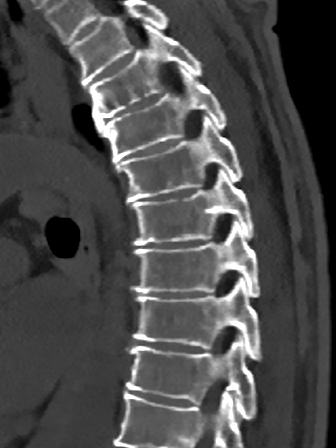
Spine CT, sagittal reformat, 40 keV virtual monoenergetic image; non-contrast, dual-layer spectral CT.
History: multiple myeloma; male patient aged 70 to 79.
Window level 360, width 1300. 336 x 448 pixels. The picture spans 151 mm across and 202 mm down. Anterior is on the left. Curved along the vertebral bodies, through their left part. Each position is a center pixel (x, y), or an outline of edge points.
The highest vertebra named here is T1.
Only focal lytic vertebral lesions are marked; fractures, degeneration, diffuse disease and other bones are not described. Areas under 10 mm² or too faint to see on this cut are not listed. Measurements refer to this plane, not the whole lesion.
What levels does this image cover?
Levels shown: T1 to T10.
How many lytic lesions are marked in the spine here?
One focal osteolytic lesion.
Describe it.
Focal osteolytic lesion, 9 x 5 mm, at center (121, 96).